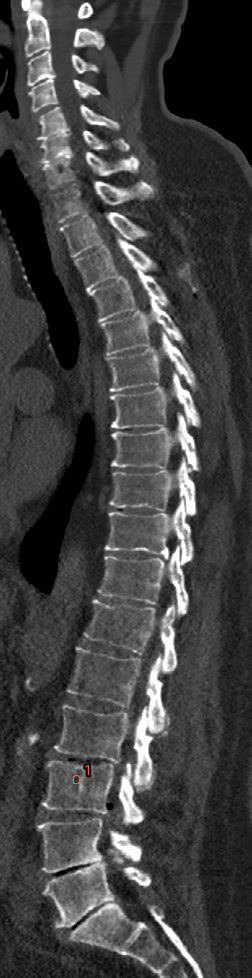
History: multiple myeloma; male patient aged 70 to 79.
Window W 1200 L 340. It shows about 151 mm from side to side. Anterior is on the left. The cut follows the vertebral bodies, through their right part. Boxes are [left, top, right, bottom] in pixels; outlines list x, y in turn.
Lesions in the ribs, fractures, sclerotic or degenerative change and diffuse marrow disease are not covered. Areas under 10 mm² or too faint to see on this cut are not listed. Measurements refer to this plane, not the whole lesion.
Sagittal CT reformat of the spine, standard (polyenergetic) image; low-dose technique without contrast.
Vertebrae in view: C1 to L5.
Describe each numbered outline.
1. 4 x 3 mm focal lytic lesion, at [74, 776, 78, 782].